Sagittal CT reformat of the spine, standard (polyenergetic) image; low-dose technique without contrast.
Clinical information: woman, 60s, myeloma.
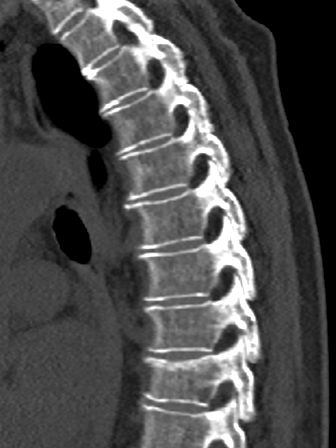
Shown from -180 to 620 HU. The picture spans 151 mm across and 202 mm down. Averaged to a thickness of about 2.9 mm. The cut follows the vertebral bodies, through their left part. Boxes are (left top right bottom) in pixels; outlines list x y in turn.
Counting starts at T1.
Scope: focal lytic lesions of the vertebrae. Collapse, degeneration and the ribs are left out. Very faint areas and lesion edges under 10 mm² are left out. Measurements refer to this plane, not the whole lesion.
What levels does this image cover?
Vertebrae in view: T1 to T10.
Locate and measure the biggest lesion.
1.2 x 0.8 cm osteolytic lesion, outline (140 121 150 124 150 134 148 137 132 143 130 141 130 134).
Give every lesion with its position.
- 1.2 x 0.8 cm osteolytic lesion, outline (140 121 150 124 150 134 148 137 132 143 130 141 130 134).
- 0.7 x 0.5 cm osteolytic lesion, at (198 388 209 401).